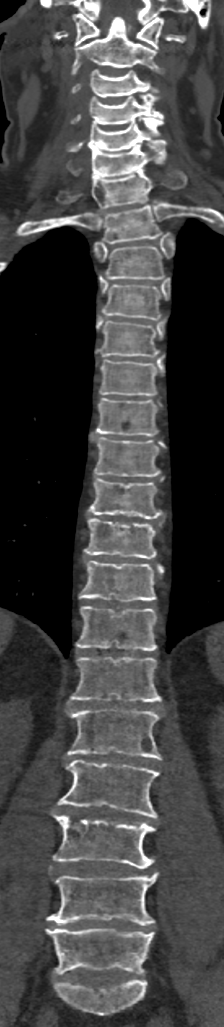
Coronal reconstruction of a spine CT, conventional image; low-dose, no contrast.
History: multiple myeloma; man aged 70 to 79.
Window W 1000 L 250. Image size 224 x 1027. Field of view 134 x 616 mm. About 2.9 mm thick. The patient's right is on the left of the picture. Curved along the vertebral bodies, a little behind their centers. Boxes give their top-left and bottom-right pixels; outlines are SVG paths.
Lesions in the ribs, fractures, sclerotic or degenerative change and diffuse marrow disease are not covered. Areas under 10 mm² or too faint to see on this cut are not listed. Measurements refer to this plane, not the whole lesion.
The image shows C1 to L5.
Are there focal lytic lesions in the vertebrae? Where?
12 mm focal lytic lesion, at x1=95 y1=181 x2=104 y2=200. Focal lytic lesion, 5 mm, at x1=144 y1=329 x2=151 y2=333. 7 mm focal lytic lesion, at x1=122 y1=420 x2=130 y2=430. 7 mm focal lytic lesion, at x1=116 y1=485 x2=124 y2=493. 9 mm focal lytic lesion, at x1=97 y1=524 x2=111 y2=535. 5 mm focal lytic lesion, at x1=119 y1=633 x2=125 y2=640. Focal lytic lesion, 9 mm, at x1=86 y1=729 x2=93 y2=743. 10 mm focal lytic lesion, at x1=141 y1=735 x2=151 y2=751. Focal lytic lesion, 8 mm, at x1=68 y1=829 x2=79 y2=838.
In all, nine focal lytic lesions on this image. Largest: 12 mm.